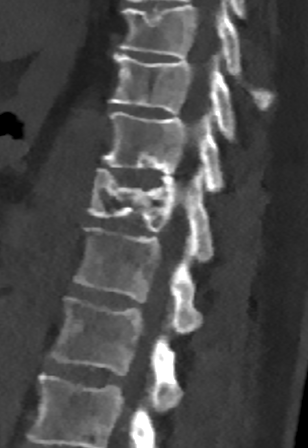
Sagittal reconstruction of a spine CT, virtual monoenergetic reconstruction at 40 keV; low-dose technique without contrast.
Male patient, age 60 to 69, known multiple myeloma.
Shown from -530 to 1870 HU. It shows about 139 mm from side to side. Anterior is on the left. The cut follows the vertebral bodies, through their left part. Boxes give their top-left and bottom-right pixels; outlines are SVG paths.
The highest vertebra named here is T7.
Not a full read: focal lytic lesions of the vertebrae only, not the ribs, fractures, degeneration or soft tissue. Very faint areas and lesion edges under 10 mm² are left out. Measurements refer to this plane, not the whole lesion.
Vertebrae in view: T7 to L2.
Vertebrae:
T7: x1=131 y1=0 x2=245 y2=15; T8: x1=120 y1=0 x2=271 y2=108; T9: x1=112 y1=55 x2=234 y2=137; T10: x1=103 y1=112 x2=223 y2=190; T11: x1=88 y1=169 x2=213 y2=260; T12: x1=75 y1=228 x2=202 y2=333; L1: x1=51 y1=297 x2=181 y2=410; L2: x1=27 y1=375 x2=154 y2=447
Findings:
9 x 3 mm focal lytic lesion, at x1=149 y1=72 x2=156 y2=91. Focal lytic lesion, 15 x 9 mm, outline M102 190H104L108 196L114 197L118 202L129 201L130 205L121 206L117 209L112 208L111 213H109L103 205V200L101 198Z.
Summary: two focal lytic lesions. Largest: 15 x 9 mm.